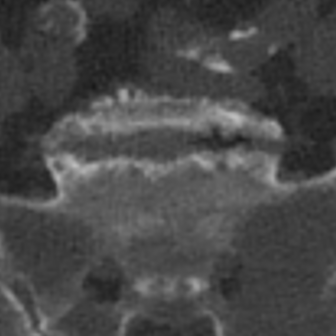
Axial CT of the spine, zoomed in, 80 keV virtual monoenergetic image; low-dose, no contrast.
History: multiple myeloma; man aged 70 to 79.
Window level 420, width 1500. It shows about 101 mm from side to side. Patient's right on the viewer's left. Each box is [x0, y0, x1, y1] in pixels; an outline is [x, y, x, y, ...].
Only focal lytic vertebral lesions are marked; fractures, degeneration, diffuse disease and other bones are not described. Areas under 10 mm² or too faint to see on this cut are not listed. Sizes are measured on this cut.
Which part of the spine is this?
Lumbar spine.
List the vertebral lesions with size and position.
No lytic lesion is recorded on this cut.